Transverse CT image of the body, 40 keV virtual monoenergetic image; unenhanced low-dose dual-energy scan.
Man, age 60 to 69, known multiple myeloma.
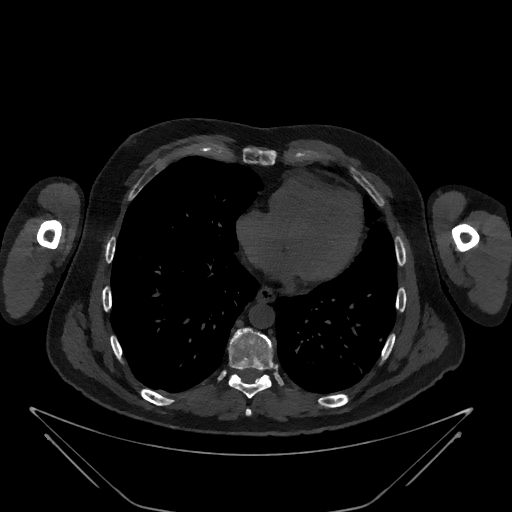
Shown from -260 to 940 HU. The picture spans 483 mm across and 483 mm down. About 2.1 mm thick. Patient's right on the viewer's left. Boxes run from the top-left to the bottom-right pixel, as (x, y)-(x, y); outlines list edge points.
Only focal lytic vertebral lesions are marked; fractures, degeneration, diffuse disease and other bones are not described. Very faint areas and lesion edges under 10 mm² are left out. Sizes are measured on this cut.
Thoracic spine.
The vertebra's cross-section is at (228, 328)-(272, 397).
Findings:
No focal lytic lesion is marked on this image.